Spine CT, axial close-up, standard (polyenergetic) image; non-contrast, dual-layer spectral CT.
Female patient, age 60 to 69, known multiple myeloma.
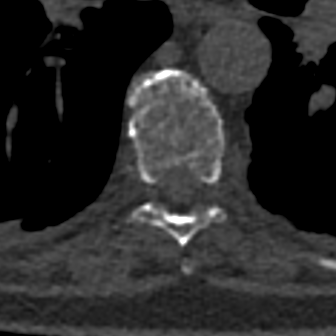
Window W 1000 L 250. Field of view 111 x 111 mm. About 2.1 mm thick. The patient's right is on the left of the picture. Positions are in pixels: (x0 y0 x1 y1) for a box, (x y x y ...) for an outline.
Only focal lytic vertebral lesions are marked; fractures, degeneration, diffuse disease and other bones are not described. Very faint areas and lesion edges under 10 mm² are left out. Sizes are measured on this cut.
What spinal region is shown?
The slice lies in the thoracic spine.
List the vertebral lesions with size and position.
No lytic lesion was outlined on this cut.